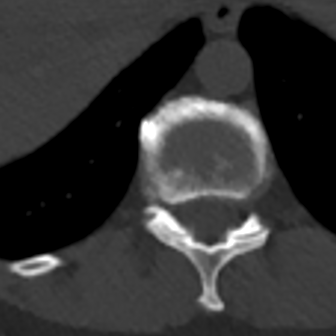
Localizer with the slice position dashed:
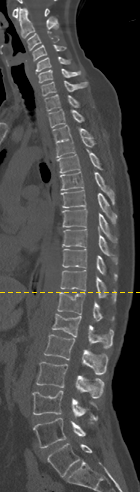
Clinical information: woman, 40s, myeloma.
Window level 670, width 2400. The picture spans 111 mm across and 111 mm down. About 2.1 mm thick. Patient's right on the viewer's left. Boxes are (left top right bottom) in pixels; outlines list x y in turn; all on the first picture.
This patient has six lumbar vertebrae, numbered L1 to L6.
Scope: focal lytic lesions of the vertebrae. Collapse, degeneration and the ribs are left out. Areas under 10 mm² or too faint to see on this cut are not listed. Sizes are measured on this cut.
First image: transverse CT image centered on the spine, monoenergetic 40 keV image; low-dose, no contrast.
Levels in the slice: T11 and T12.
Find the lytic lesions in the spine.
No lytic lesion was outlined on this cut.